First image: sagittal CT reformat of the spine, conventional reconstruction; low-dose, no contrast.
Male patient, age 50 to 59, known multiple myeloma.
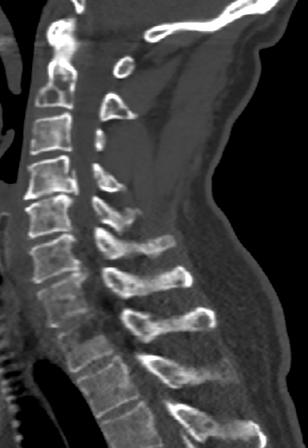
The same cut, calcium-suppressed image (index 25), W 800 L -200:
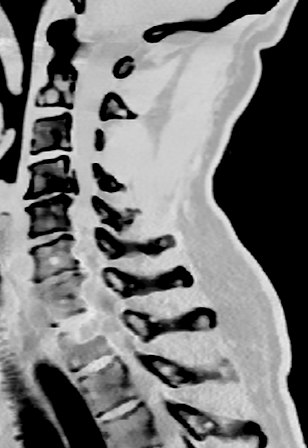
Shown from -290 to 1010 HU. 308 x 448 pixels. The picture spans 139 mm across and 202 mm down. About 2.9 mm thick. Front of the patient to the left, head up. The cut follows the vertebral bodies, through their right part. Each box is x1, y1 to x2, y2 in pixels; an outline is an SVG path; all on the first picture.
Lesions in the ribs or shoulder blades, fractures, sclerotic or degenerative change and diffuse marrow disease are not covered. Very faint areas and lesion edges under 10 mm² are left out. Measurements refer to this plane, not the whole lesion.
Vertebrae in view: C1 to T3.
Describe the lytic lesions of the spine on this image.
0.8 x 0.5 cm osteolytic lesion, in 2 parts (size of the first), x1=56 y1=75 x2=68 y2=90 and x1=47 y1=90 x2=57 y2=103.
0.4 x 0.3 cm osteolytic lesion, at x1=49 y1=258 x2=57 y2=264.
0.7 x 0.6 cm osteolytic lesion, at x1=51 y1=308 x2=63 y2=321.
1.2 x 0.8 cm osteolytic lesion, at x1=79 y1=320 x2=98 y2=342; mean about -40 HU.